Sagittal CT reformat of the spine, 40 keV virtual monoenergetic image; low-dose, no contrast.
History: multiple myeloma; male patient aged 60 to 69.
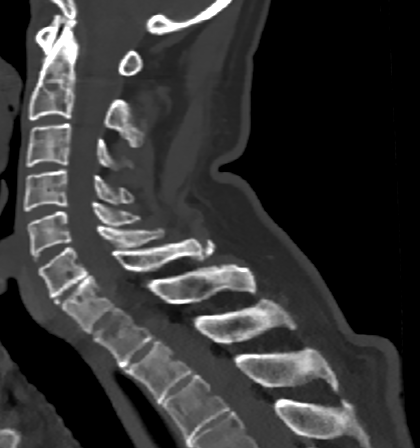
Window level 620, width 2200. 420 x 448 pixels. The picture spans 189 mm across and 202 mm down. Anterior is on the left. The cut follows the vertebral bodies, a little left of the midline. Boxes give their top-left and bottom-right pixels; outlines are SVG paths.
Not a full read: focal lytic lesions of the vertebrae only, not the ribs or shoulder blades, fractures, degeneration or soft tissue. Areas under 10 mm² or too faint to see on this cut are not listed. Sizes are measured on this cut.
Vertebrae in view: C1 to T4.
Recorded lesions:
Lytic lesion, 0.9 x 0.6 cm, seen as 2 separate areas, of which the first was measured, x1=45 y1=74 x2=57 y2=90 and x1=56 y1=93 x2=66 y2=110.
Lytic lesion, 0.8 x 0.5 cm, at x1=104 y1=324 x2=118 y2=337.
Lytic lesion, 0.5 x 0.3 cm, at x1=165 y1=368 x2=174 y2=377.
Lytic lesion, 1.1 x 0.7 cm, at x1=195 y1=384 x2=216 y2=404.